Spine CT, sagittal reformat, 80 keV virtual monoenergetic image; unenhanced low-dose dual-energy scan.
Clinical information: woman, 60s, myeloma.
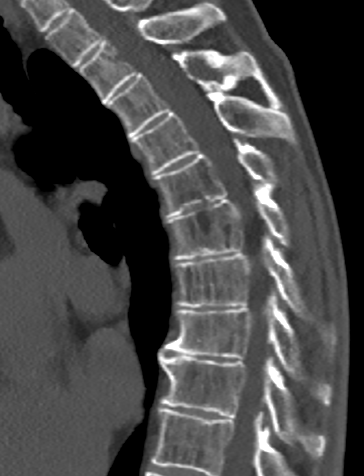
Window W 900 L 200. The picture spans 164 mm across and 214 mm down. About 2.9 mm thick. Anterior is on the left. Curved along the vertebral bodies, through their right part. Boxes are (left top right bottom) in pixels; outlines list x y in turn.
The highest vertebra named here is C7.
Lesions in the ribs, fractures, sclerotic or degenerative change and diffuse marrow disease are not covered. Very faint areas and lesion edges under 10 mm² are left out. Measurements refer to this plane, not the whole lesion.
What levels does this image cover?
Vertebrae in view: C7 to T10.
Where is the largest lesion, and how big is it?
Focal osteolytic lesion, 21 by 7 mm, outline (170 416 172 417 172 425 168 429 168 435 176 437 174 443 178 453 176 459 163 461 162 457 164 453 168 452 168 456 170 457 172 451 172 448 167 446 164 441 164 436 167 431 167 422).
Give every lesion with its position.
- Focal osteolytic lesion, 16 by 8 mm, at (188 58 220 79).
- Focal osteolytic lesion, 12 by 5 mm, seen as 2 separate areas, of which the first was measured, (178 190 202 202) and (197 168 212 189).
- Focal osteolytic lesion, 11 by 6 mm, seen as 2 separate areas, of which the first was measured, (196 211 210 234) and (188 224 195 238).
- Focal osteolytic lesion, 7 by 3 mm, at (223 224 229 238).
- Focal osteolytic lesion, 15 by 6 mm, seen as 3 separate areas, of which the first was measured, (184 269 198 301), (204 272 209 298) and (212 270 216 282).
- Focal osteolytic lesion, 12 by 6 mm, at (192 318 206 343).
- Focal osteolytic lesion, 14 by 6 mm, seen as 3 separate areas, of which the first was measured, (180 370 196 398), (212 377 226 391) and (203 384 211 394).
- Focal osteolytic lesion, 21 by 7 mm, outline (170 416 172 417 172 425 168 429 168 435 176 437 174 443 178 453 176 459 163 461 162 457 164 453 168 452 168 456 170 457 172 451 172 448 167 446 164 441 164 436 167 431 167 422).
- Focal osteolytic lesion, 4 by 3 mm, at (186 432 193 440).
- Focal osteolytic lesion, 5 by 3 mm, at (197 451 203 460).